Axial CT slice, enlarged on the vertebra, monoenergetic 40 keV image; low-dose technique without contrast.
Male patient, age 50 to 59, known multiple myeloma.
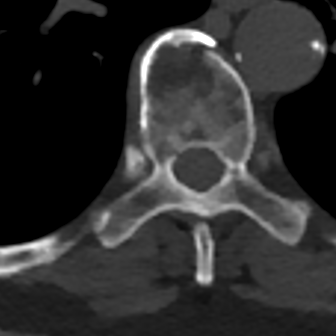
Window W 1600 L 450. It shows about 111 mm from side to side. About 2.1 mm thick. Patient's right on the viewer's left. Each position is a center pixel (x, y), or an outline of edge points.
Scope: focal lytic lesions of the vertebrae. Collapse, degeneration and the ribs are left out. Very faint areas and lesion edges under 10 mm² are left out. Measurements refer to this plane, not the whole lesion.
Thoracic spine.
Levels in the slice: T7 and T8.
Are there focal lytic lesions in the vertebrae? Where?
23 by 17 mm focal osteolytic lesion, outline (184, 44) (202, 46) (202, 57) (214, 70) (214, 79) (208, 92) (204, 96) (195, 96) (194, 87) (186, 85) (165, 91) (162, 96) (153, 96) (148, 88) (150, 69) (159, 51) (163, 47) (180, 47). Focal osteolytic lesion, 6 by 2 mm, at center (159, 151). 8 by 4 mm focal osteolytic lesion, at center (193, 135). 14 by 6 mm focal osteolytic lesion, at center (232, 103).
Summary: four focal osteolytic lesions. The largest measures 23 by 17 mm.